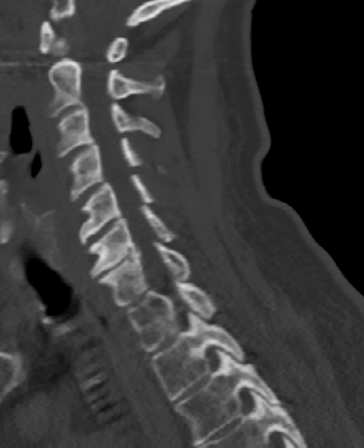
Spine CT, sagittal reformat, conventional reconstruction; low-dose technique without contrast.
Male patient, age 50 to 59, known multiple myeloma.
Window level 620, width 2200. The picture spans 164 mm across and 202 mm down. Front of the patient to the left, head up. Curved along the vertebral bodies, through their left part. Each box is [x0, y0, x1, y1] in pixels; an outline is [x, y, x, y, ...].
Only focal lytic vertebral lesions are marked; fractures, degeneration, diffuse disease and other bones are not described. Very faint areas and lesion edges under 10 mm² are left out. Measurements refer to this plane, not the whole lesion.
Levels shown: C1 to T4.
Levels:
C1: [40, 21, 128, 62]
C2: [49, 59, 164, 116]
C3: [57, 103, 160, 156]
C4: [70, 137, 141, 198]
C5: [79, 175, 151, 242]
C6: [89, 206, 175, 276]
C7: [100, 243, 190, 305]
T1: [127, 281, 215, 351]
T2: [151, 314, 244, 400]
T3: [176, 351, 279, 444]
T4: [199, 392, 306, 447]
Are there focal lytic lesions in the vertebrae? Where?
- 6 mm focal lytic lesion, at [121, 288, 132, 297].
- 8 mm focal lytic lesion, in 3 parts (size of the first), [142, 329, 159, 344], [136, 308, 152, 325] and [150, 299, 160, 306].
- 17 mm focal lytic lesion, at [157, 359, 185, 386].
- 19 mm focal lytic lesion, in 2 parts (size of the first), outline [197, 396, 206, 396, 210, 400, 217, 400, 217, 404, 215, 405, 218, 408, 217, 410, 225, 415, 223, 419, 220, 419, 217, 422, 217, 426, 207, 431, 205, 435, 199, 431, 203, 427, 203, 421, 195, 417, 195, 413, 189, 411, 186, 406, 192, 397] and [226, 401, 236, 412].
- Partly shown focal lytic lesion, at [209, 432, 244, 447].